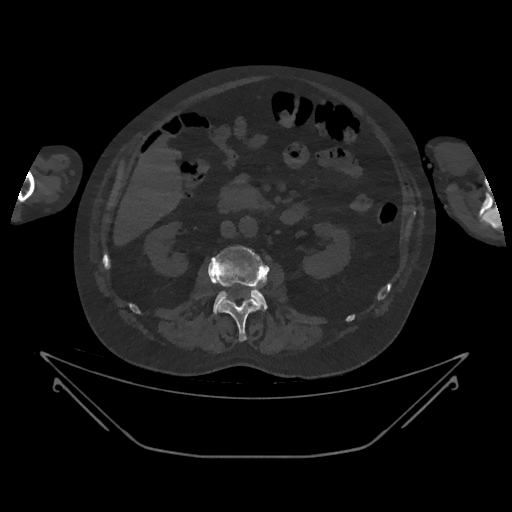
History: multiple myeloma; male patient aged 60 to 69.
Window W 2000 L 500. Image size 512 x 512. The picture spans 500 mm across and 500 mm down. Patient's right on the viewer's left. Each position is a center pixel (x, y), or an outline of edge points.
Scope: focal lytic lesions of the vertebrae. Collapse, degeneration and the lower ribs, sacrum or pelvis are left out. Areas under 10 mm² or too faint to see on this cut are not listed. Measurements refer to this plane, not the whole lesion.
Axial CT slice of the trunk, monoenergetic 40 keV image; unenhanced low-dose dual-energy scan.
The slice lies in the lumbar spine.
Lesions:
No lytic lesion was outlined on this cut.